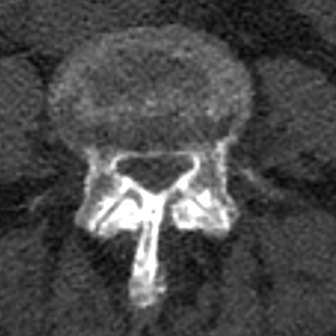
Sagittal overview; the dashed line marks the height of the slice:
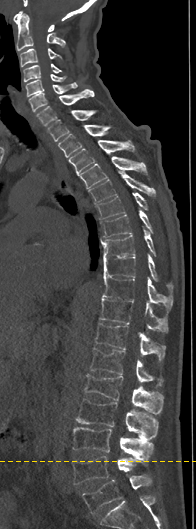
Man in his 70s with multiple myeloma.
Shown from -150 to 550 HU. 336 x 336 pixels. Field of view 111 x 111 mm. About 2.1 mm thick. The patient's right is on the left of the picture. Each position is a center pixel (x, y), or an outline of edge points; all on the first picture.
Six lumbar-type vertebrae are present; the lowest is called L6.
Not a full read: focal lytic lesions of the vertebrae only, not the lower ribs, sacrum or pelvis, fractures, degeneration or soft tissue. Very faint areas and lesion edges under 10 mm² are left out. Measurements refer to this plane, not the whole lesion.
First image: axial CT of the spine, zoomed in, virtual monoenergetic reconstruction at 80 keV; non-contrast, dual-layer spectral CT.
The slice cuts parts of L4 and L5.
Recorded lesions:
Focal lytic lesion, 13 mm, at center (95, 142). 7 mm focal lytic lesion, at center (140, 140).
Total: two focal lytic lesions. Largest: 13 mm.